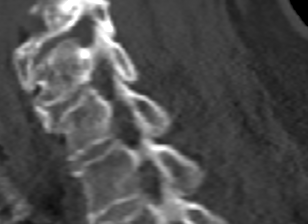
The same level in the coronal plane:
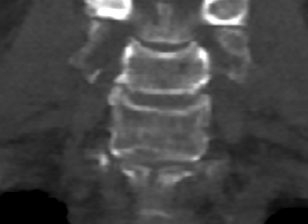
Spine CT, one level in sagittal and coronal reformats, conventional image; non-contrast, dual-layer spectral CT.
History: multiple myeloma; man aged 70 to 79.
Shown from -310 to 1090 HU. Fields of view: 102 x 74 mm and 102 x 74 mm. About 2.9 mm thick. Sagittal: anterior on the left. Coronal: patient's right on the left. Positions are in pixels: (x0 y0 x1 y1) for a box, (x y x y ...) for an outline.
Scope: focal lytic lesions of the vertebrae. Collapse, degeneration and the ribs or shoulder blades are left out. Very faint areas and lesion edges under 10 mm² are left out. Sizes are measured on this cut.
Region: cervical and thoracic spine.
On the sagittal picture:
| Finding | Size | Location |
|---|---|---|
| focal osteolytic lesion | 5 x 4 mm | (73 108 85 121) |
| focal osteolytic lesion | partly visible | (132 216 152 223) |
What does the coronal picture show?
| Finding | Size | Location |
|---|---|---|
| focal osteolytic lesion | 8 x 5 mm | (121 105 144 122) |
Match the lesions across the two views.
The lesion at (73 108 85 121) (sagittal) is the one at (121 105 144 122) (coronal): 4 mm front to back, 8 mm side to side, 6 mm tall.